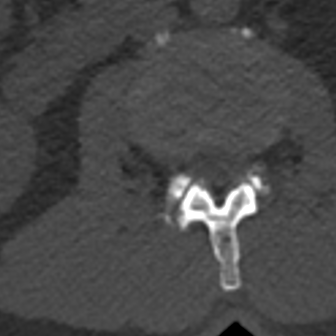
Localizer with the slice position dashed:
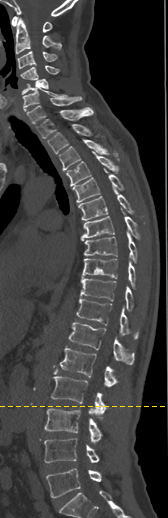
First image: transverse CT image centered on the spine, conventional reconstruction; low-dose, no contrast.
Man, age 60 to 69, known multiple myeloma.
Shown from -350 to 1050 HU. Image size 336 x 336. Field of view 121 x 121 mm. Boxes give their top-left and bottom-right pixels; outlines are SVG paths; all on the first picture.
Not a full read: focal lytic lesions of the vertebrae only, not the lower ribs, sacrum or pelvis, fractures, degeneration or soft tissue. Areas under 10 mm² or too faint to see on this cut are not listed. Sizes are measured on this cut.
Levels in the slice: L2 and L3.
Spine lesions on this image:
No focal lytic lesion is marked on this image.